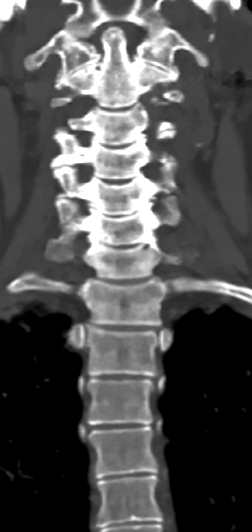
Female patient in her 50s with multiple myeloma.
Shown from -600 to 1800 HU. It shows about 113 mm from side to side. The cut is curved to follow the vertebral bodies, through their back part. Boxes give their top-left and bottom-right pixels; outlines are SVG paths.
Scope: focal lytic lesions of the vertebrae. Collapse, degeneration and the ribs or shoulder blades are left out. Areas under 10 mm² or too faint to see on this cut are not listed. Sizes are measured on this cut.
Spine CT, coronal reformat, 40 keV virtual monoenergetic image; unenhanced low-dose dual-energy scan.
Levels shown: C1 to T6.
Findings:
No focal lytic lesion is marked on this image.